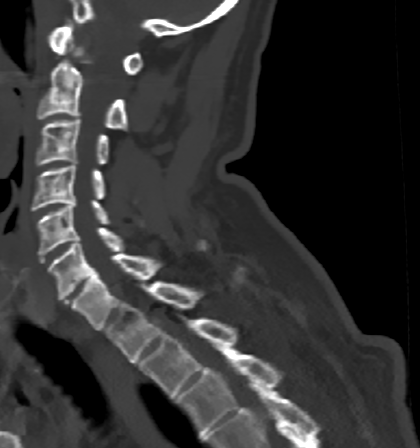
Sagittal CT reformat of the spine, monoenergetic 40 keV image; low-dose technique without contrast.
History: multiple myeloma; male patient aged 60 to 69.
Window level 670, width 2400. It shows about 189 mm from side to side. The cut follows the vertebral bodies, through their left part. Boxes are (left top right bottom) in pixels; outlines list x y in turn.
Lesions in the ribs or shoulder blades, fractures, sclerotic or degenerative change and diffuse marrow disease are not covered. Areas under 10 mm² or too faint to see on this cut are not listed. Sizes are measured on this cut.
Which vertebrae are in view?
Vertebrae in view: C1 to T5.
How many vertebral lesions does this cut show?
Five lytic lesions.
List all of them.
- 0.5 x 0.3 cm lytic lesion, at (49 128 60 134).
- 0.6 x 0.2 cm lytic lesion, at (65 171 70 183).
- 0.4 x 0.3 cm lytic lesion, at (57 263 66 269).
- 0.7 x 0.5 cm lytic lesion, at (123 312 134 323).
- 0.9 x 0.4 cm lytic lesion, in 2 parts (size of the first), (147 357 167 366) and (165 339 177 351).